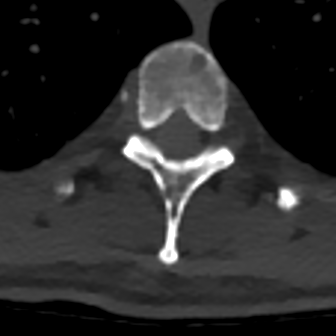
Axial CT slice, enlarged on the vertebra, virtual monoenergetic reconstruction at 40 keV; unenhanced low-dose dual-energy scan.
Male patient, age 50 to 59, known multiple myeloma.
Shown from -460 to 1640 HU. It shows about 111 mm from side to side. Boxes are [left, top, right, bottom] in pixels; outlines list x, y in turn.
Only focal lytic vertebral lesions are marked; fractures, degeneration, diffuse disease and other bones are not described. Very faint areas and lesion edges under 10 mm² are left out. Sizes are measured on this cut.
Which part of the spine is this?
Thoracic spine.
The slice passes through T3.
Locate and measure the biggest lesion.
- Focal osteolytic lesion, 8 x 5 mm, at [189, 54, 206, 73].